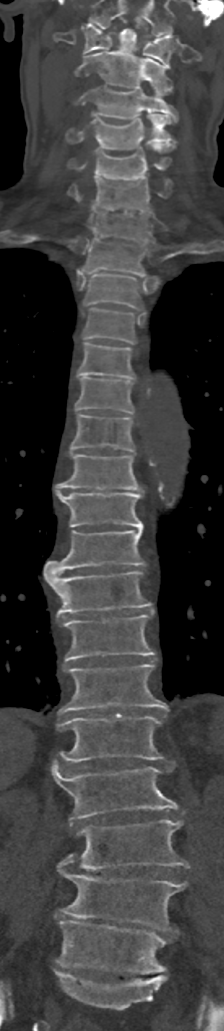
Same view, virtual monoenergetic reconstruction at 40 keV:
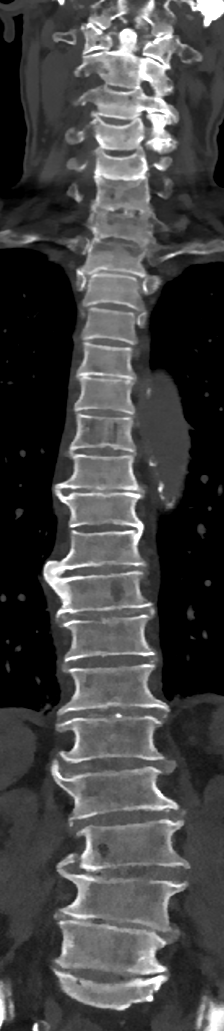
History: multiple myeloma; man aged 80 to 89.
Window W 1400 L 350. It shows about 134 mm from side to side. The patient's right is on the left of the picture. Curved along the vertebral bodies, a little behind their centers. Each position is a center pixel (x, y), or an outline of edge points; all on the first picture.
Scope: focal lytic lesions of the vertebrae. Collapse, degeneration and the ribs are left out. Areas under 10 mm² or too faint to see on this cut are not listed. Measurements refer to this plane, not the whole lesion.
First image: coronal CT reformat of the spine, conventional image; low-dose, no contrast.
Vertebrae in view: C1 to L5.
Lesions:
6 x 4 mm focal lytic lesion, at center (96, 368). Focal lytic lesion, 9 x 5 mm, at center (90, 426). 7 x 2 mm focal lytic lesion, at center (115, 429). Focal lytic lesion, 13 x 8 mm, at center (117, 590). Focal lytic lesion, 9 x 6 mm, at center (103, 850).
In all, five focal lytic lesions on this image. Largest: 13 x 8 mm.